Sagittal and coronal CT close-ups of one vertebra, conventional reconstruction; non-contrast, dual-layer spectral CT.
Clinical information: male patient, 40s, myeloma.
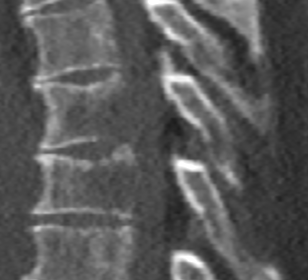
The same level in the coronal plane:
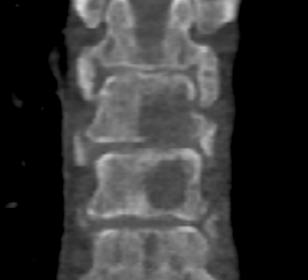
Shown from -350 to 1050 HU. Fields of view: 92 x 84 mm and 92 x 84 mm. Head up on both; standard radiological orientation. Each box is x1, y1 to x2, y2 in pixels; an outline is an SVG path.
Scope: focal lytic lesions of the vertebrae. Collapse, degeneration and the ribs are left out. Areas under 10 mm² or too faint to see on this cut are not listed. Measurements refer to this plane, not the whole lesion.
Region: thoracic spine.
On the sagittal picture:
- Lytic lesion, 8 by 6 mm, outline M77 20L88 29V40L81 47L73 43L69 30Z.
- Lytic lesion, 21 by 14 mm, outline M123 89L130 94L121 107V138L101 139L93 123H84L77 131L70 128L67 113L72 107L84 106L85 118L97 112H106L109 109V97L119 94Z.
- Lytic lesion, 17 by 13 mm, outline M114 165L127 166L134 170L133 199L123 207L110 209L88 203L84 174L97 166Z.
- Lytic lesion, 4 by 4 mm, at x1=47 y1=237 x2=59 y2=249.
- Lytic lesion, 5 by 2 mm, at x1=106 y1=244 x2=114 y2=259.
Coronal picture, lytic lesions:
Lytic lesion, 20 by 16 mm, outline M180 84L186 87L184 93L190 105V129L185 134L186 138L146 139L140 135L137 128L145 104L143 97L160 94L169 96L173 93L164 90L176 88Z.
Lytic lesion, 16 by 13 mm, outline M174 160L180 162L186 175L183 200L179 205L166 209L155 207L149 201L148 191L143 183L145 174L164 162Z.
Lytic lesion, 10 by 4 mm, seen as 2 separate areas, of which the first was measured, outline M149 235H153L157 240V252L150 267H146L143 244Z and x1=170 y1=255 x2=180 y2=270.
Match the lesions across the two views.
Sagittal x1=67 y1=89 x2=130 y2=139 matches coronal x1=137 y1=84 x2=190 y2=139; AP 19 mm, transverse 16 mm, craniocaudal 17 mm.
Sagittal x1=84 y1=165 x2=134 y2=209 matches coronal x1=143 y1=160 x2=186 y2=209; AP 15 mm, transverse 13 mm, craniocaudal 15 mm.